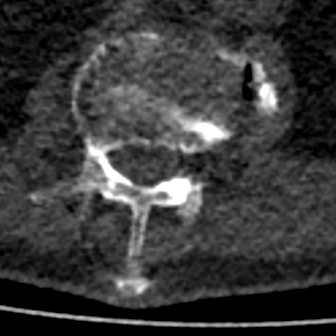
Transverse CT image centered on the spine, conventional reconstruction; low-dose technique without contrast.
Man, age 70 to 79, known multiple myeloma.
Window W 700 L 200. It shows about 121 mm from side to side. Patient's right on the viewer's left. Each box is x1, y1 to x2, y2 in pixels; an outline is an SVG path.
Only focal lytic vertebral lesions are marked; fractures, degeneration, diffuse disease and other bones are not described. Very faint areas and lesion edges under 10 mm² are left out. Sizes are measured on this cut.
The slice lies in the lumbar spine.
Vertebra: x1=32 y1=31 x2=275 y2=293.
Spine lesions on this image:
Focal lytic lesion, 11 x 5 mm, at x1=78 y1=82 x2=92 y2=111. Focal lytic lesion, 9 x 6 mm, at x1=136 y1=120 x2=155 y2=138.
Summary: two focal lytic lesions. Largest: 11 x 5 mm.